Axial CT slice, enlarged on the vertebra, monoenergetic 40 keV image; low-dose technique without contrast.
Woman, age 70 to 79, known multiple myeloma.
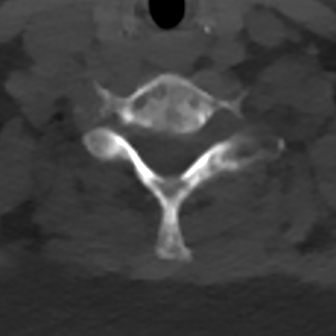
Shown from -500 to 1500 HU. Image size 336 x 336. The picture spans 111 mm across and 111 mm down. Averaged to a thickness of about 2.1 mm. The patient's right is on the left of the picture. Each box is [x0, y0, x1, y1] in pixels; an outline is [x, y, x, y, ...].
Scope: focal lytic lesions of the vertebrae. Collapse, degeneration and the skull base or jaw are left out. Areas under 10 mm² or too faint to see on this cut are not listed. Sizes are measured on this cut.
Region: cervical spine.
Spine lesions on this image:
| Label | Size on this cut | Position |
|---|---|---|
| osteolytic lesion | 6 mm | seen as 2 separate areas, of which the first was measured, [152, 83, 166, 97] and [134, 95, 148, 108] |